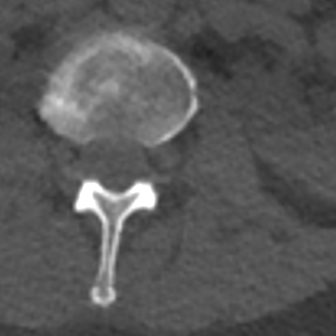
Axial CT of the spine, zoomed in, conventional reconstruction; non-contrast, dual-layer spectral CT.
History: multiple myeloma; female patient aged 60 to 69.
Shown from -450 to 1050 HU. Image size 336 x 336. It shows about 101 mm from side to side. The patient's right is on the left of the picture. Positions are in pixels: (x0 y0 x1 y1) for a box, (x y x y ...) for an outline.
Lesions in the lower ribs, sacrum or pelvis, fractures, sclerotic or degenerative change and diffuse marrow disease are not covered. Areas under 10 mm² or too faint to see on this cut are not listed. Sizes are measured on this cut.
Region: lumbar spine.
The slice passes through L2.
The vertebra's cross-section is at (40 33 198 306).
Spine lesions on this image:
No focal lytic lesion is marked on this image.